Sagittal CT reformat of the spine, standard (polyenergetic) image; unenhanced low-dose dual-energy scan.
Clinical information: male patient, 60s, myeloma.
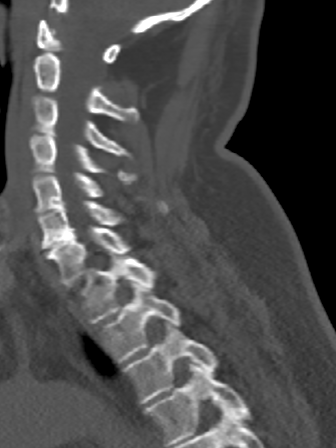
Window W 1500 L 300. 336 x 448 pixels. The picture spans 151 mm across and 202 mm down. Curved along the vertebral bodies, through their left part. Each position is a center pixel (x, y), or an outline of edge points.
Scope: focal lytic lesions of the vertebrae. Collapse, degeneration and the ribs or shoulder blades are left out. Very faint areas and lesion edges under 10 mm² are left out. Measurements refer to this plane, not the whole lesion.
Vertebrae in view: C1 to T5.
Recorded lesions:
No lytic lesion is recorded on this cut.